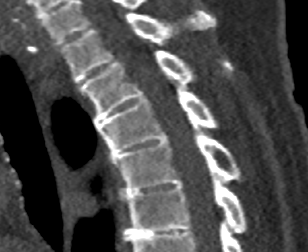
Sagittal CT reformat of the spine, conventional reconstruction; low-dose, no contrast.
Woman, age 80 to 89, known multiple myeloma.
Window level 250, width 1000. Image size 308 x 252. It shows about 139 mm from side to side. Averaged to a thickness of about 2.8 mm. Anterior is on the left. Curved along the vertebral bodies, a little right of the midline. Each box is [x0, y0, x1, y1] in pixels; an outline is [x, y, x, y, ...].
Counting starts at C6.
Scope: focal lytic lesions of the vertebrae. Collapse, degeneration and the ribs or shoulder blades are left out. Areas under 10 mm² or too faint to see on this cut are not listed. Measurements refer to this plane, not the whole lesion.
Levels shown: C6 to T6.
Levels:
C6: [26, 0, 68, 16]; C7: [42, 0, 144, 44]; T1: [61, 11, 215, 81]; T2: [80, 51, 231, 122]; T3: [96, 91, 216, 156]; T4: [113, 125, 240, 192]; T5: [125, 177, 246, 233]; T6: [125, 222, 242, 251]
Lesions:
- Lytic lesion, 9 x 5 mm, at [216, 151, 229, 168].